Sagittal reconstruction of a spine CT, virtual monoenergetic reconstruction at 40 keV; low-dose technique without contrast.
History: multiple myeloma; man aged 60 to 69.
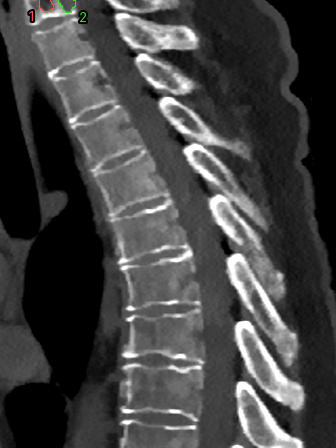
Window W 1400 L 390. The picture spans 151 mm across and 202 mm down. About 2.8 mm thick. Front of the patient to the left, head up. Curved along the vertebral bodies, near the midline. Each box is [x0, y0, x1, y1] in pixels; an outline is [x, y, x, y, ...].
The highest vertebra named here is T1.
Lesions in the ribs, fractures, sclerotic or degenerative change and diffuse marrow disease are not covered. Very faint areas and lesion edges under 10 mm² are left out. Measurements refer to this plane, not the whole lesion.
The image shows T1 to T10.
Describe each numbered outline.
1. Partly shown focal lytic lesion, at [40, 0, 52, 10].
2. Partly shown focal lytic lesion, at [59, 0, 74, 11].